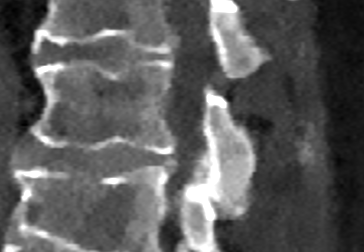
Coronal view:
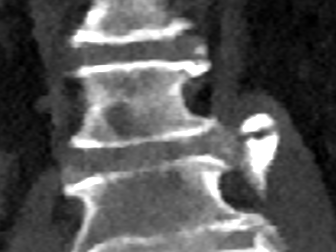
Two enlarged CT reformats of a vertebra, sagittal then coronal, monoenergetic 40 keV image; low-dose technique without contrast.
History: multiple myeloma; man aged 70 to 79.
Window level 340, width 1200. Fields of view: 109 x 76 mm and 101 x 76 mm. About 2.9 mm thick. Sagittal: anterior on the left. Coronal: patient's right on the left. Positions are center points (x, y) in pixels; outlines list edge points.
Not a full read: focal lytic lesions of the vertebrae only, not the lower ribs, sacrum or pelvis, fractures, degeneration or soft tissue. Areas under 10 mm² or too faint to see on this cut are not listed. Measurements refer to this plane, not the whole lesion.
The pictures show the thoracic and lumbar spine.
Centered on L1. Also in view: T12 and L2.
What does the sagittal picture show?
Osteolytic lesion, 10 x 5 mm, outline (58, 102) (69, 103) (63, 120) (67, 131) (65, 135) (59, 135) (51, 130) (51, 113). 5 x 3 mm osteolytic lesion, at center (32, 212).
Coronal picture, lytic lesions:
Osteolytic lesion, 10 x 8 mm, outline (118, 102) (125, 102) (132, 109) (126, 115) (130, 124) (123, 126) (121, 134) (118, 134) (104, 118).
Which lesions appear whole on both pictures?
Sagittal center (60, 118) matches coronal center (118, 118); AP 6 mm, transverse 8 mm, craniocaudal 10 mm.